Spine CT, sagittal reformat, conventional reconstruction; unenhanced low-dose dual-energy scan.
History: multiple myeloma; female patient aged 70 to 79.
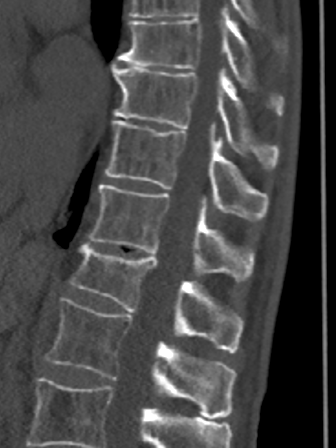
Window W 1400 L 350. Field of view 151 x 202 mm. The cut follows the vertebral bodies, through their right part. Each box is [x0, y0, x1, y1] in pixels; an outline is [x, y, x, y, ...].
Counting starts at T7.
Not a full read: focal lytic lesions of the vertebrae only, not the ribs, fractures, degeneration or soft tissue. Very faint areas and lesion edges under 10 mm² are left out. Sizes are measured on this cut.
Levels shown: T7 to L2.
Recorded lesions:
Partly visible lytic lesion, seen as 3 separate areas, [166, 0, 174, 7], [156, 0, 163, 8] and [138, 0, 143, 10]. Lytic lesion, 20 mm, at [118, 129, 131, 172]. 18 mm lytic lesion, at [48, 391, 72, 431]. Lytic lesion, partly visible, at [168, 432, 187, 447].
Summary: four lytic lesions.